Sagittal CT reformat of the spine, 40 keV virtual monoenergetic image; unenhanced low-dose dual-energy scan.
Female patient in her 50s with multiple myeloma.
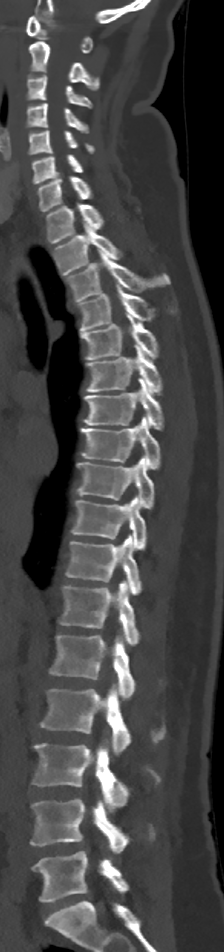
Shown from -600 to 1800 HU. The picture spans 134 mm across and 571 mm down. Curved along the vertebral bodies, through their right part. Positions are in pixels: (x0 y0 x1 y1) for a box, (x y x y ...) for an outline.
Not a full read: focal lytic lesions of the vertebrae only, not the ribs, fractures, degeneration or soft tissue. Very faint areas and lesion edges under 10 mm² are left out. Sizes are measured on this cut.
Vertebrae in view: C1 to L5.
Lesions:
9 x 5 mm focal lytic lesion, at (42 190 50 203). Focal lytic lesion, 6 x 4 mm, at (139 307 145 315). 5 x 4 mm focal lytic lesion, at (102 334 108 341).
Summary: three focal lytic lesions. The largest measures 9 x 5 mm.